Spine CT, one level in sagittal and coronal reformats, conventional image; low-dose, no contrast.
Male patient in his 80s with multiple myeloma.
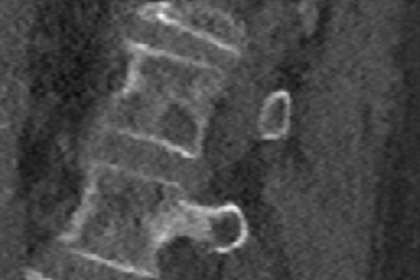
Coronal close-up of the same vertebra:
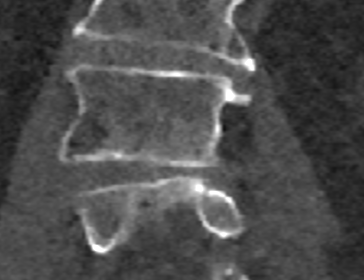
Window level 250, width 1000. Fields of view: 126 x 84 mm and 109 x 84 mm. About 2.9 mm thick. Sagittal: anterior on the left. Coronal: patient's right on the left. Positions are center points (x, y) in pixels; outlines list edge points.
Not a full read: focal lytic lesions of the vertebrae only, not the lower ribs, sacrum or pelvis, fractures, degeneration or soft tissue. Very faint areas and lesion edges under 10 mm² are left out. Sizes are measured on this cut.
Region: lumbar spine.
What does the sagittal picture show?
13 x 10 mm osteolytic lesion, outline (174, 104) (187, 110) (194, 117) (194, 138) (189, 145) (177, 143) (163, 134) (161, 120).
27 x 15 mm osteolytic lesion, outline (100, 186) (103, 186) (106, 192) (115, 194) (133, 193) (140, 204) (133, 204) (137, 211) (144, 210) (157, 195) (160, 197) (155, 212) (143, 214) (141, 227) (134, 224) (131, 215) (122, 217) (116, 211) (101, 234) (91, 232) (84, 240) (82, 237) (85, 223) (98, 208).
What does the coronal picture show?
- Partly shown osteolytic lesion, at center (193, 4).
- 14 x 10 mm osteolytic lesion, outline (84, 113) (97, 118) (104, 126) (107, 137) (103, 138) (96, 148) (69, 155) (69, 139).
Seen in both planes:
The lesion at center (177, 124) (sagittal) is the one at center (87, 134) (coronal): 10 mm front to back, 12 mm side to side, 13 mm tall.